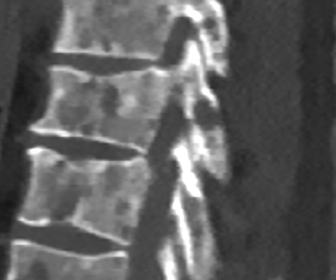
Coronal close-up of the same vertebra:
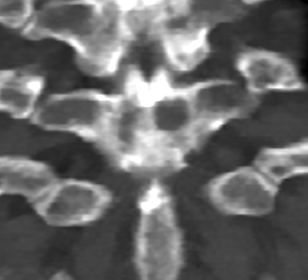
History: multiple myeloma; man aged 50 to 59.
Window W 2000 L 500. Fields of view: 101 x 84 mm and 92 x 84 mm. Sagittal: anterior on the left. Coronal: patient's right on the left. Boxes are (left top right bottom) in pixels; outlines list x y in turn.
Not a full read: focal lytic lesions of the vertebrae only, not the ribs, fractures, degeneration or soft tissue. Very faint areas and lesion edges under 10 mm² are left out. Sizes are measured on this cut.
Sagittal and coronal CT close-ups of one vertebra, virtual monoenergetic reconstruction at 40 keV; low-dose technique without contrast.
Thoracic spine.
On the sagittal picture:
- Focal osteolytic lesion, 13 x 8 mm, seen as 2 separate areas, of which the first was measured, outline (90 79 101 85 109 84 117 90 117 105 113 116 108 117 103 112 99 104 100 94 90 90 80 91 80 87) and outline (74 107 88 108 80 123 91 125 94 128 91 133 83 133 78 125 72 130 62 122 64 117 73 114).
- Focal osteolytic lesion, 9 x 6 mm, at (193 101 218 130).
- Focal osteolytic lesion, 13 x 6 mm, at (50 183 82 220).
- Focal osteolytic lesion, partly visible, at (27 261 47 279).
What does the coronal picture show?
Focal osteolytic lesion, 10 x 8 mm, at (157 101 186 129).
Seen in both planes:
Sagittal (193 101 218 130) matches coronal (157 101 186 129); AP 8 mm, transverse 9 mm, craniocaudal 9 mm.